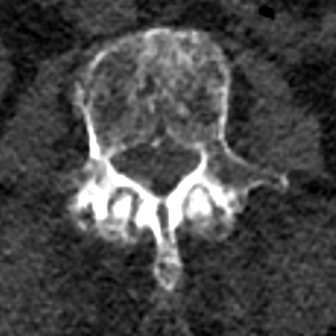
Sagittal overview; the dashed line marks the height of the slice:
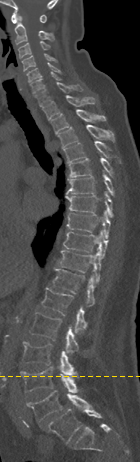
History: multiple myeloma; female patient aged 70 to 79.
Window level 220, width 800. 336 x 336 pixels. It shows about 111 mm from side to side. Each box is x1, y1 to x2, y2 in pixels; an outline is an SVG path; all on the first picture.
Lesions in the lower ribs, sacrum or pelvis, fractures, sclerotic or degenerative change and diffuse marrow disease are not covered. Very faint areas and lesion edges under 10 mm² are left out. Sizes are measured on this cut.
Top picture: axial CT slice, enlarged on the vertebra, conventional reconstruction; low-dose, no contrast.
Levels in the slice: L2 and L3.
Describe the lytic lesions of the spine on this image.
Focal osteolytic lesion, 13 x 9 mm, outline M199 86L204 87L211 96L209 106L218 116L208 124H202L184 103V99H190L193 91Z; attenuation near 0 HU. Focal osteolytic lesion, 8 x 5 mm, at x1=200 y1=61 x2=221 y2=79.
Summary: two focal osteolytic lesions. The largest measures 13 x 9 mm.